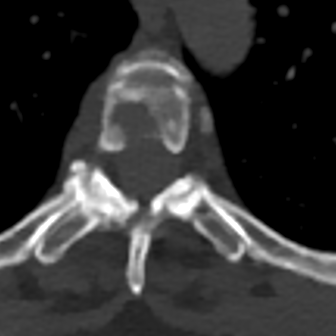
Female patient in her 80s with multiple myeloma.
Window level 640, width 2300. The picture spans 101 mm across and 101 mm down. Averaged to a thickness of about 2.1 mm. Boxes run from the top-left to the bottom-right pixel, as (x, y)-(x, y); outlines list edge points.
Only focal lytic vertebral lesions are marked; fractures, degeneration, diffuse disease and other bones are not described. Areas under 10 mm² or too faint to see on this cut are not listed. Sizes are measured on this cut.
Spine CT, axial close-up, 40 keV virtual monoenergetic image; unenhanced low-dose dual-energy scan.
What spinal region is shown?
The slice lies in the thoracic spine.
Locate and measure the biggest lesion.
- Focal lytic lesion, 13 x 10 mm, at (113, 104)-(156, 137).